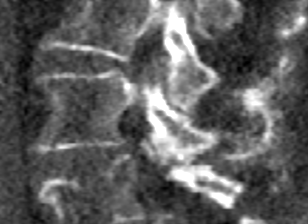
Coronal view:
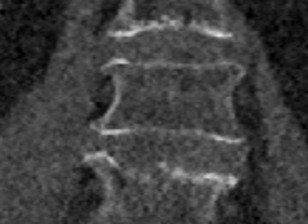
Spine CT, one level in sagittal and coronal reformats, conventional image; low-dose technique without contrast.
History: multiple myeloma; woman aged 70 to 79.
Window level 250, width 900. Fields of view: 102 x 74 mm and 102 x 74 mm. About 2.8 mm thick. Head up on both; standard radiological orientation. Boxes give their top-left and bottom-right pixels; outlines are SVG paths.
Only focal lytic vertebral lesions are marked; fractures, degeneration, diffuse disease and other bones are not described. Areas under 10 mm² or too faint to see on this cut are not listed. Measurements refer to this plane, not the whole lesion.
Region: lumbar spine.
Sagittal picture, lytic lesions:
| Finding | Size | Location |
|---|---|---|
| lytic lesion | 12 x 7 mm | x1=65 y1=107 x2=94 y2=131 |
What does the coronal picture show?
| Label | Size on this cut | Position |
|---|---|---|
| lytic lesion | 6 x 4 mm | x1=135 y1=9 x2=151 y2=21 |
| lytic lesion | 8 x 6 mm | x1=118 y1=93 x2=138 y2=117 |
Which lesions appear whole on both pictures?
The lesion at x1=65 y1=107 x2=94 y2=131 (sagittal) is the one at x1=118 y1=93 x2=138 y2=117 (coronal): 10 mm front to back, 7 mm side to side, 8 mm tall.